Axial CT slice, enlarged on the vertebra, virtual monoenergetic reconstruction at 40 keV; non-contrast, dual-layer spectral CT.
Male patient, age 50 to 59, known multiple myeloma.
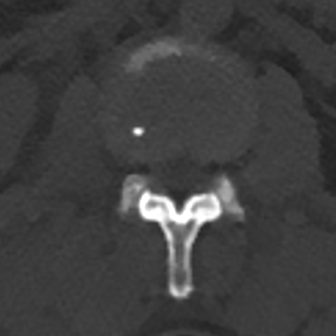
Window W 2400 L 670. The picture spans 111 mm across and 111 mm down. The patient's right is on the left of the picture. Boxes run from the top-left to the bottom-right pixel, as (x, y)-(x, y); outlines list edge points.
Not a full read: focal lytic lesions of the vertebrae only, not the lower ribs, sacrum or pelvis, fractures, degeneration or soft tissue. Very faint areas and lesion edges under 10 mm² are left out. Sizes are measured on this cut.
The slice lies in the lumbar spine.
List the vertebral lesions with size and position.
No lytic lesion is recorded on this cut.